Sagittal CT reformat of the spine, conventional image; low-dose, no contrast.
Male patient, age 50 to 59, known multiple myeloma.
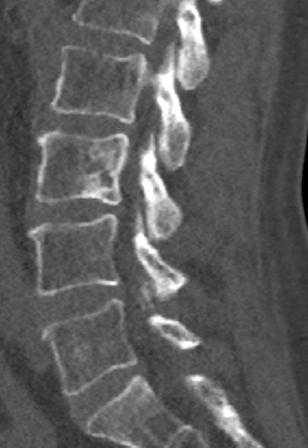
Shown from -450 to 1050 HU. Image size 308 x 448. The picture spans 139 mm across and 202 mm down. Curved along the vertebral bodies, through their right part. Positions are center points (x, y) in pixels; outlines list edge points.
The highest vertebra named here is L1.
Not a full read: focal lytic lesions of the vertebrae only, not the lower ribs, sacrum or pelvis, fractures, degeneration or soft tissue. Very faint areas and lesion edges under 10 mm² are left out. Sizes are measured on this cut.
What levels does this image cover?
Levels shown: L1 to L5.
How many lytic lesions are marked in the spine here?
Two osteolytic lesions.
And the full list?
Osteolytic lesion, 28 x 17 mm, outline (86, 62) (95, 62) (96, 72) (104, 72) (106, 74) (122, 72) (124, 78) (121, 86) (115, 84) (112, 86) (86, 87) (89, 95) (87, 100) (78, 106) (72, 106) (68, 100) (75, 92) (76, 86) (73, 84) (81, 76) (81, 66).
Osteolytic lesion, 6 x 4 mm, at center (106, 177).